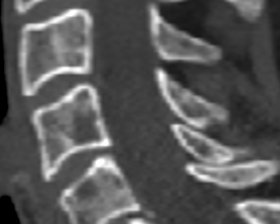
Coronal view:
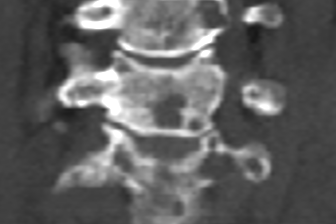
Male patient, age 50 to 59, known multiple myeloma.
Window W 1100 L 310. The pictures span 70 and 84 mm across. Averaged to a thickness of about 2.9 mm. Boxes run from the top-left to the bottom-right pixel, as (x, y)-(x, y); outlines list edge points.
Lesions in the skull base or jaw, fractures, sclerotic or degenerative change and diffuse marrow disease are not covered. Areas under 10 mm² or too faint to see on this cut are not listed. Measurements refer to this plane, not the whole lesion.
Spine CT, one level in sagittal and coronal reformats, conventional image; non-contrast, dual-layer spectral CT.
Region: cervical spine.
The pictures are centered on C4. Also in view: C2, C3, C5, C6 and C7.
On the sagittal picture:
8 x 6 mm focal osteolytic lesion, at (73, 115)-(95, 143). Focal osteolytic lesion, 5 x 4 mm, at (77, 180)-(95, 199).
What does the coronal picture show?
Focal osteolytic lesion, partly visible, at (198, 0)-(226, 28). Focal osteolytic lesion, 9 x 7 mm, at (153, 94)-(183, 126). Focal osteolytic lesion, 4 x 4 mm, at (154, 169)-(171, 183). Focal osteolytic lesion, 10 x 5 mm, outline (212, 139) (218, 163) (212, 175) (204, 176) (198, 174) (196, 168) (211, 152) (209, 144).
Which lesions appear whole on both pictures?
The lesion at (73, 115)-(95, 143) (sagittal) is the one at (153, 94)-(183, 126) (coronal): 6 mm front to back, 8 mm side to side, 8 mm tall.
The lesion at (77, 180)-(95, 199) (sagittal) is the one at (154, 169)-(171, 183) (coronal): 5 mm front to back, 4 mm side to side, 5 mm tall.